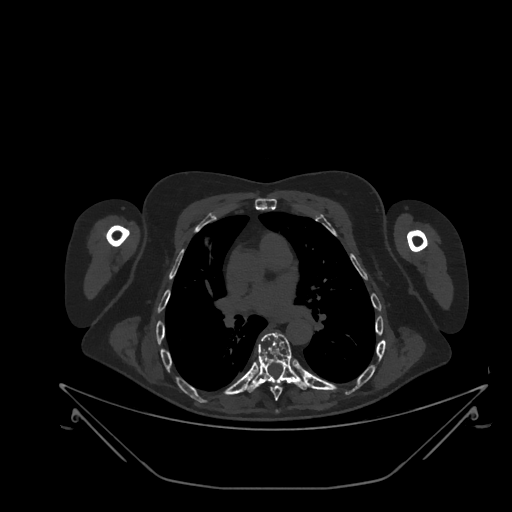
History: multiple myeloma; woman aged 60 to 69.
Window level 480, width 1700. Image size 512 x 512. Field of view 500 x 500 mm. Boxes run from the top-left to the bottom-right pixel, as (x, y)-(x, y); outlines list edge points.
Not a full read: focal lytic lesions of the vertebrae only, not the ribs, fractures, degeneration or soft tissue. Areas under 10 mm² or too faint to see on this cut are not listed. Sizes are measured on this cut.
Axial CT slice of the trunk, virtual monoenergetic reconstruction at 40 keV; unenhanced low-dose dual-energy scan.
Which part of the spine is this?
The slice lies in the thoracic spine.
The slice cuts parts of T8 and T9.
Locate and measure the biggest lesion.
- Focal osteolytic lesion, 22 mm, seen as 5 separate areas, of which the first was measured, (260, 336)-(274, 358), (280, 343)-(287, 354), (276, 340)-(280, 348), (277, 355)-(282, 359) and (279, 337)-(284, 340).